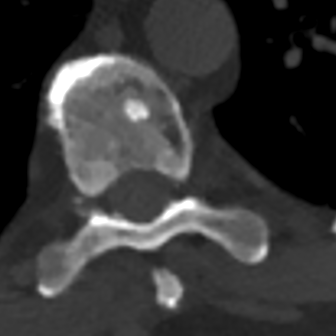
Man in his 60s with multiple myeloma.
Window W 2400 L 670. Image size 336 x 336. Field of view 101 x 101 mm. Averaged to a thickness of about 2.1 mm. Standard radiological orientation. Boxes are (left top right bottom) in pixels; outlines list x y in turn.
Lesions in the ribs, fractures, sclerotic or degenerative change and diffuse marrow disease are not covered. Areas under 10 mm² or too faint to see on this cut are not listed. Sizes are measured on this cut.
Axial CT slice, enlarged on the vertebra, virtual monoenergetic reconstruction at 40 keV; non-contrast, dual-layer spectral CT.
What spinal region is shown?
Region: thoracic spine.
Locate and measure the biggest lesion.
Focal osteolytic lesion, 11 x 5 mm, outline (164 116 170 116 169 123 178 130 182 142 178 149 160 133 166 126 164 122 160 122).
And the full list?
Focal osteolytic lesion, 8 x 4 mm, at (114 80 141 95).
Focal osteolytic lesion, 11 x 5 mm, outline (164 116 170 116 169 123 178 130 182 142 178 149 160 133 166 126 164 122 160 122).